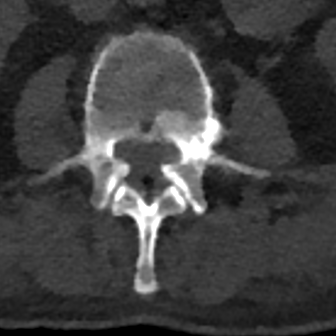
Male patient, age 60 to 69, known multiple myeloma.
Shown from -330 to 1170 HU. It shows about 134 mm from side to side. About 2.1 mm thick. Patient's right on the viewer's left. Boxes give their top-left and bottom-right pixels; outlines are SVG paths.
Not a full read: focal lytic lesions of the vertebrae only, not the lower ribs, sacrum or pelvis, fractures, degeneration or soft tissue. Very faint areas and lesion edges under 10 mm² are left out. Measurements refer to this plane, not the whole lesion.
Spine CT, axial close-up, monoenergetic 40 keV image; low-dose, no contrast.
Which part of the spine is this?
Lumbar spine.
Levels in the slice: L2 and L3.
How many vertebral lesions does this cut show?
No lytic lesion is recorded on this cut.